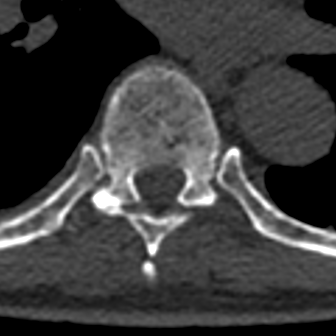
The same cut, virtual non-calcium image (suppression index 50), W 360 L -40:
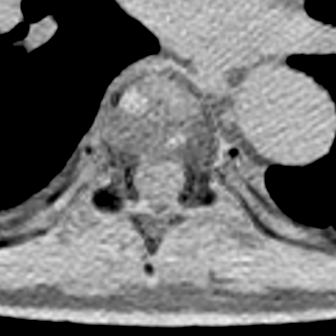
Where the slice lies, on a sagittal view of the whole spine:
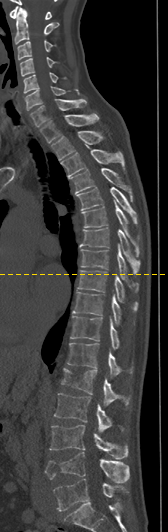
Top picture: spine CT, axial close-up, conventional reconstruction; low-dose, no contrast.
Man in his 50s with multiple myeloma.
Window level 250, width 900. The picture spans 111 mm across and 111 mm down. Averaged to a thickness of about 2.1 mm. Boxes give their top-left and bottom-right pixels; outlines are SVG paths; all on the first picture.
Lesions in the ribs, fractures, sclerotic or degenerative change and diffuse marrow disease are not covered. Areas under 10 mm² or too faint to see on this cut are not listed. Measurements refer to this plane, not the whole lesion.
Levels in the slice: T8 and T9.
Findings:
- 0.8 x 0.7 cm osteolytic lesion, at x1=122 y1=91 x2=146 y2=112; attenuation near 90 HU.
- 0.8 x 0.4 cm osteolytic lesion, at x1=167 y1=134 x2=188 y2=148.